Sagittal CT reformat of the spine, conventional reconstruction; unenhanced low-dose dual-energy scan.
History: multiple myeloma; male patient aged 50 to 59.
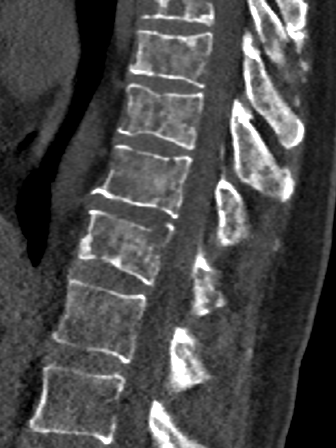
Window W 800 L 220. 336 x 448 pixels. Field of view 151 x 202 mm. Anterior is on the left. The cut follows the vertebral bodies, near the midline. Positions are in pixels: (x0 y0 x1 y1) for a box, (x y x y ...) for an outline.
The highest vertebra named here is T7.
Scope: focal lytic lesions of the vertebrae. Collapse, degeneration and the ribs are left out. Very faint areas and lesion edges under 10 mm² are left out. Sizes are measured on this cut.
The image shows T7 to L2.
Lesions:
[{"label": "focal osteolytic lesion", "size": "partly visible", "location": "seen as 3 separate areas, (139 0 157 13), (167 0 185 15) and (197 7 207 14)"},
{"label": "focal osteolytic lesion", "size": "12 x 8 mm", "location": "seen as 4 separate areas, of which the first was measured, (150 55 174 73), (186 60 200 78), (169 39 187 51) and (198 40 205 49)"},
{"label": "focal osteolytic lesion", "size": "9 x 5 mm", "location": "seen as 2 separate areas, of which the first was measured, (143 102 162 112) and (152 118 161 130)"},
{"label": "focal osteolytic lesion", "size": "11 x 8 mm", "location": "(110 174 127 196)"},
{"label": "focal osteolytic lesion", "size": "9 x 3 mm", "location": "(127 151 146 157)"},
{"label": "focal osteolytic lesion", "size": "4 x 3 mm", "location": "(167 159 174 166)"},
{"label": "focal osteolytic lesion", "size": "19 x 12 mm", "location": "(91 217 116 257)"},
{"label": "focal osteolytic lesion", "size": "9 x 4 mm", "location": "(133 255 146 271)"},
{"label": "focal osteolytic lesion", "size": "12 x 8 mm", "location": "(142 226 168 243)"}]